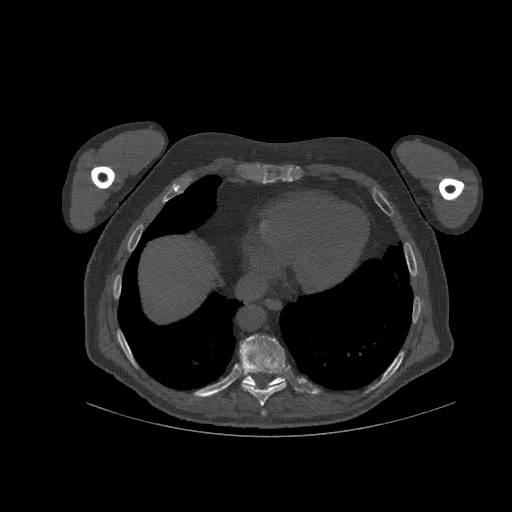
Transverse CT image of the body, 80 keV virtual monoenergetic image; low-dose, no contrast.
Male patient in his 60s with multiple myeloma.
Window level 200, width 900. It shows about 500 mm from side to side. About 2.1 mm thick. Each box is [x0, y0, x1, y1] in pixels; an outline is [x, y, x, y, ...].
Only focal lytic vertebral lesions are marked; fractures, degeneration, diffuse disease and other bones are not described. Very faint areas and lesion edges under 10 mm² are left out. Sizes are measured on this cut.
Thoracic spine.
The vertebra's cross-section is at [240, 335, 286, 405].
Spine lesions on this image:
No lytic lesion was outlined on this cut.